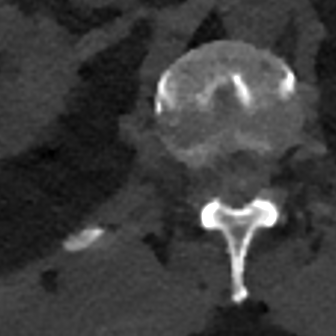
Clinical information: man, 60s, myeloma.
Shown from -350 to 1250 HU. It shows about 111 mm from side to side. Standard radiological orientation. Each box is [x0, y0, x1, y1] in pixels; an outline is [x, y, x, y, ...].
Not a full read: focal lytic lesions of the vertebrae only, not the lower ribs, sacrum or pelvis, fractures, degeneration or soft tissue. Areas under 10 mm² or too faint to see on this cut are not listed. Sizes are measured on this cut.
Axial CT of the spine, zoomed in, virtual monoenergetic reconstruction at 40 keV; low-dose, no contrast.
The slice lies in the thoracic and lumbar spine.
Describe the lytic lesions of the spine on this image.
No lytic lesion was outlined on this cut.